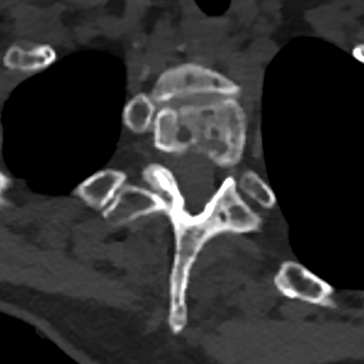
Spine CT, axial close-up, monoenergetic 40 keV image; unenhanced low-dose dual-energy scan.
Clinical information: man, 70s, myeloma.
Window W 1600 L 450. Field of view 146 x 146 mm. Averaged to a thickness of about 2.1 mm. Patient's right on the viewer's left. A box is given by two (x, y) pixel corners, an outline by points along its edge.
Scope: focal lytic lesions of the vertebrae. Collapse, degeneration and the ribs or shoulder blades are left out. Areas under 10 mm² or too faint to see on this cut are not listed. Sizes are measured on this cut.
Region: thoracic spine.
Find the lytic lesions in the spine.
7 mm osteolytic lesion, at (177, 125)-(191, 141).
11 mm osteolytic lesion, at (206, 128)-(227, 153).